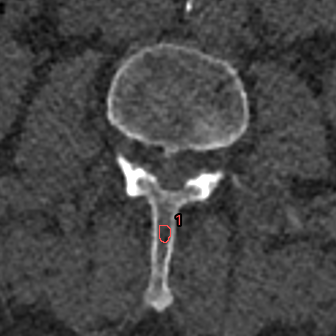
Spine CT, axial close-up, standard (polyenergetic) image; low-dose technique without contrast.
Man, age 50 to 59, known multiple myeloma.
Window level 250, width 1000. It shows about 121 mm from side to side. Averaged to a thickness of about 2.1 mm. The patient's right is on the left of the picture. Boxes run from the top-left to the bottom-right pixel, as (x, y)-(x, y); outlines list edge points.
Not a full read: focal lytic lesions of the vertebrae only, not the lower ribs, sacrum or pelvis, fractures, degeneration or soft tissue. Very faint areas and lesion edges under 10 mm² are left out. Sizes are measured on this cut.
Region: lumbar spine.
Level: L3.
Vertebra: (106, 44)-(248, 309).
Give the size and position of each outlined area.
1. 6 by 3 mm osteolytic lesion, at (160, 226)-(169, 241).